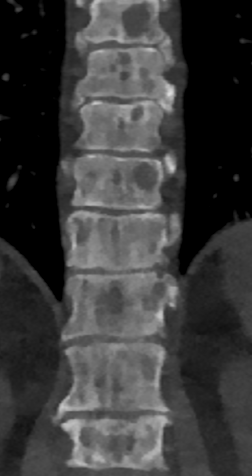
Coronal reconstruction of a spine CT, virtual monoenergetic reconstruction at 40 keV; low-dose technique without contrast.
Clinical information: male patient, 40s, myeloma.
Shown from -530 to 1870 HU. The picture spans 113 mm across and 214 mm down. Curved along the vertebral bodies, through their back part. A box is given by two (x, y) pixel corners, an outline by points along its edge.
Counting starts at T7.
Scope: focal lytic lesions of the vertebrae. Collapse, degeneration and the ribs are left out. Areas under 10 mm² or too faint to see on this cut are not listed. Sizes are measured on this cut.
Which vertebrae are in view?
Vertebrae in view: T7 to L2.
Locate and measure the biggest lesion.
Focal osteolytic lesion, 16 x 12 mm, at (122, 4)-(149, 35).
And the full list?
Focal osteolytic lesion, 16 x 12 mm, at (122, 4)-(149, 35).
Focal osteolytic lesion, 10 x 6 mm, seen as 2 separate areas, of which the first was measured, (140, 69)-(154, 90) and (120, 53)-(130, 64).
Focal osteolytic lesion, 6 x 5 mm, at (131, 108)-(143, 119).
Focal osteolytic lesion, 13 x 10 mm, seen as 2 separate areas, of which the first was measured, (133, 163)-(156, 190) and (113, 172)-(121, 183).
Focal osteolytic lesion, 13 x 7 mm, at (73, 218)-(88, 245).
Focal osteolytic lesion, 6 x 4 mm, at (148, 241)-(156, 253).
Focal osteolytic lesion, 7 x 6 mm, at (152, 283)-(164, 296).
Focal osteolytic lesion, 7 x 6 mm, at (94, 375)-(106, 390).
Focal osteolytic lesion, 8 x 5 mm, at (79, 430)-(91, 446).